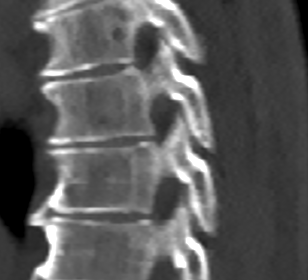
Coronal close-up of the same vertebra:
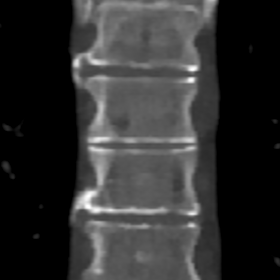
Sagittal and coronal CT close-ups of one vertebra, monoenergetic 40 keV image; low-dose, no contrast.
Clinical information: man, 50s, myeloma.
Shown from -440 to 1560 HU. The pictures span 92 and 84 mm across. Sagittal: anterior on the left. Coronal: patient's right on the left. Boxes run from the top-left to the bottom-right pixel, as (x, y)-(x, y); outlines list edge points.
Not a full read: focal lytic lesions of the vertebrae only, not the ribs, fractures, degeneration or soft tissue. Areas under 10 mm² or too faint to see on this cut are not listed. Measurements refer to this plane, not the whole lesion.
The pictures show the thoracic spine.
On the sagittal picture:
0.6 x 0.5 cm osteolytic lesion, at (89, 110)-(106, 127).
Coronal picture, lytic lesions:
0.6 x 0.4 cm osteolytic lesion, at (111, 113)-(129, 128).
0.7 x 0.4 cm osteolytic lesion, at (171, 169)-(184, 192).
0.5 x 0.3 cm osteolytic lesion, at (170, 239)-(180, 256).
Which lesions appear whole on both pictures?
Sagittal (89, 110)-(106, 127) matches coronal (111, 113)-(129, 128); AP 5 mm, transverse 6 mm, craniocaudal 5 mm.